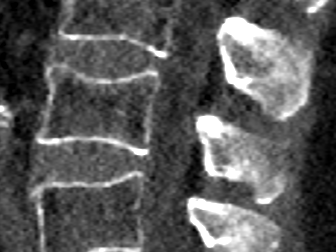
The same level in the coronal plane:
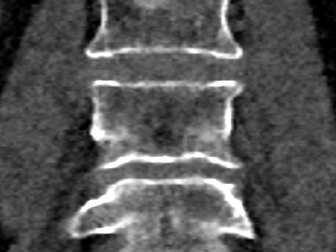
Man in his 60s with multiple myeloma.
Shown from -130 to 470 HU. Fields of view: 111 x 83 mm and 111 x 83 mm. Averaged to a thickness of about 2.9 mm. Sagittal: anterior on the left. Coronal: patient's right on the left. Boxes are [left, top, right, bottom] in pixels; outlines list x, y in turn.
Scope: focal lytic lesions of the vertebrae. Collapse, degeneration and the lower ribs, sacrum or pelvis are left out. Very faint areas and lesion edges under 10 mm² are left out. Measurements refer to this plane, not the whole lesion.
Sagittal and coronal CT close-ups of one vertebra, conventional reconstruction; non-contrast, dual-layer spectral CT.
Region: lumbar spine.
Centered on L4. Neighbors in view: L3 and L5.
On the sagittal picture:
- 12 x 6 mm lytic lesion, outline [96, 7, 114, 7, 115, 10, 109, 12, 106, 17, 123, 18, 127, 26, 120, 32, 116, 32, 106, 24, 103, 17, 98, 17, 94, 13].
- 9 x 5 mm lytic lesion, at [128, 116, 142, 143].
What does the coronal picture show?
Partly shown lytic lesion, outline [117, 0, 131, 5, 133, 10, 139, 12, 135, 16, 120, 18, 129, 30, 122, 31, 111, 24, 108, 3].
8 x 6 mm lytic lesion, at [174, 21, 197, 41].
10 x 8 mm lytic lesion, at [152, 124, 179, 151].
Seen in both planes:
The lesion at [94, 7, 127, 32] (sagittal) is the one at [174, 21, 197, 41] (coronal): 11 mm front to back, 8 mm side to side, 8 mm tall.
The lesion at [128, 116, 142, 143] (sagittal) is the one at [152, 124, 179, 151] (coronal): 5 mm front to back, 9 mm side to side, 9 mm tall.